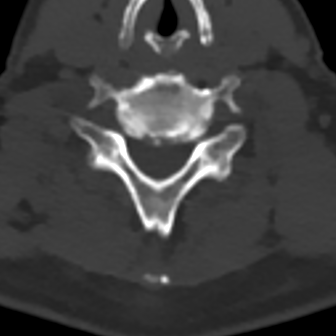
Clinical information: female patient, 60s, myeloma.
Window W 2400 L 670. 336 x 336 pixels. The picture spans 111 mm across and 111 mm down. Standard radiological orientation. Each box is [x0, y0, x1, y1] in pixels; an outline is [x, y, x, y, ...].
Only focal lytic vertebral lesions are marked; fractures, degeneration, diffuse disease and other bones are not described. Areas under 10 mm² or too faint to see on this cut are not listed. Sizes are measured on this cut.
Transverse CT image centered on the spine, virtual monoenergetic reconstruction at 40 keV; unenhanced low-dose dual-energy scan.
Cervical spine.
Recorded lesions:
No lytic lesion was outlined on this cut.